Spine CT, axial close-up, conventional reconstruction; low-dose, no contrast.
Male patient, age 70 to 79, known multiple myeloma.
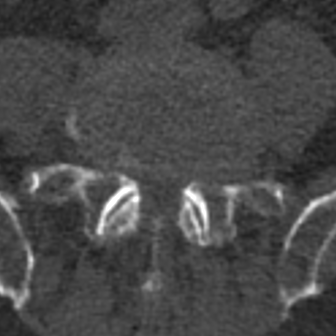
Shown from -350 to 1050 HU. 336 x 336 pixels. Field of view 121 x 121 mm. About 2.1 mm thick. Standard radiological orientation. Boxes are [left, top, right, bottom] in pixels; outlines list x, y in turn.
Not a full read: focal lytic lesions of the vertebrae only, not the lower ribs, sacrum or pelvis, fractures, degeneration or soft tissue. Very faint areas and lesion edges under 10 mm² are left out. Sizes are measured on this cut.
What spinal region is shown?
The slice lies in the lumbar spine.
Vertebra: [30, 121, 284, 243].
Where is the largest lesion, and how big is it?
No lytic lesion is recorded on this cut.